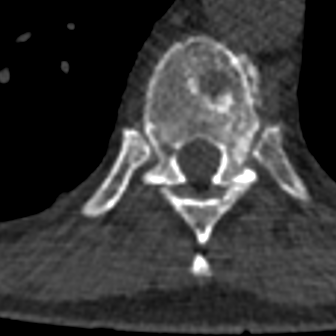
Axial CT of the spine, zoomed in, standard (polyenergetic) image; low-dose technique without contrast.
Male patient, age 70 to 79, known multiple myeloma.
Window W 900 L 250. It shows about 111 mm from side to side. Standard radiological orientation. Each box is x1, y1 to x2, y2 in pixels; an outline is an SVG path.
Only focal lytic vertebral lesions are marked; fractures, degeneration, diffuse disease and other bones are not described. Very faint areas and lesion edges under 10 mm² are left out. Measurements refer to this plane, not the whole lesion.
Thoracic spine.
Vertebra: x1=143 y1=36 x2=258 y2=186.
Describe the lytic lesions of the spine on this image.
No focal lytic lesion is marked on this image.